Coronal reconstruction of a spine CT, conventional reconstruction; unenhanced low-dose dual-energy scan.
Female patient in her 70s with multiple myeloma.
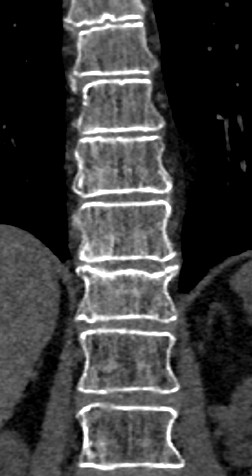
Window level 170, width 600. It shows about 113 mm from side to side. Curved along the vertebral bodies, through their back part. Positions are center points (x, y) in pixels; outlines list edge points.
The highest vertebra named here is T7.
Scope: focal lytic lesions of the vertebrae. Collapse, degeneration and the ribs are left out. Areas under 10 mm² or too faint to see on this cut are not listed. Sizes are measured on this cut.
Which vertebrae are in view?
Vertebrae in view: T7 to L2.
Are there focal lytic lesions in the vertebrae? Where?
4 by 3 mm lytic lesion, at center (84, 67).
8 by 4 mm lytic lesion, at center (89, 160).
11 by 4 mm lytic lesion, at center (95, 352).
11 by 5 mm lytic lesion, at center (161, 355).
4 by 3 mm lytic lesion, at center (173, 458).